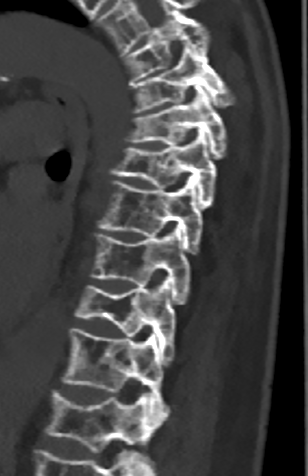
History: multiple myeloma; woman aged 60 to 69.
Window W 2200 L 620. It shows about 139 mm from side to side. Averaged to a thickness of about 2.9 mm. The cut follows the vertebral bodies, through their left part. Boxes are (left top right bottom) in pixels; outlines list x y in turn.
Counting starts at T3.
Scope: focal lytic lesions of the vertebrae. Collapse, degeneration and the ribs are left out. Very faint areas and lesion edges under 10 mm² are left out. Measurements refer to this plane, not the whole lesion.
Spine CT, sagittal reformat, virtual monoenergetic reconstruction at 40 keV; non-contrast, dual-layer spectral CT.
Vertebrae in view: T3 to L2.
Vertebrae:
T3: (75 0 105 18)
T4: (98 0 197 54)
T5: (127 11 209 79)
T6: (132 46 234 111)
T7: (129 85 225 157)
T8: (114 130 217 206)
T9: (99 177 202 253)
T10: (92 229 190 304)
T11: (76 280 175 362)
T12: (62 328 165 418)
L1: (45 392 167 475)
L2: (35 451 139 475)
Findings:
Focal osteolytic lesion, partly shown, at (85 0 97 9). 15 mm focal osteolytic lesion, in 2 parts (size of the first), (105 15 127 42) and (122 20 134 36). Focal osteolytic lesion, 10 mm, at (137 51 158 66). 6 mm focal osteolytic lesion, at (161 86 171 96). Focal osteolytic lesion, 5 mm, at (157 126 167 135). 10 mm focal osteolytic lesion, at (127 156 147 172). Focal osteolytic lesion, 16 mm, in 2 parts (size of the first), (118 191 140 224) and (131 214 152 226). Focal osteolytic lesion, 21 mm, at (103 245 145 275). 20 mm focal osteolytic lesion, at (90 295 131 320). 14 mm focal osteolytic lesion, in 2 parts (size of the first), (83 337 106 365) and (96 364 108 378). 13 mm focal osteolytic lesion, at (59 409 84 432). Focal osteolytic lesion, 10 mm, at (95 414 113 432). Focal osteolytic lesion, partly shown, in 2 parts, (64 465 93 475) and (43 459 62 475).
Summary: 13 focal osteolytic lesions.